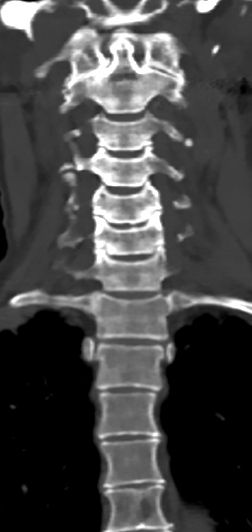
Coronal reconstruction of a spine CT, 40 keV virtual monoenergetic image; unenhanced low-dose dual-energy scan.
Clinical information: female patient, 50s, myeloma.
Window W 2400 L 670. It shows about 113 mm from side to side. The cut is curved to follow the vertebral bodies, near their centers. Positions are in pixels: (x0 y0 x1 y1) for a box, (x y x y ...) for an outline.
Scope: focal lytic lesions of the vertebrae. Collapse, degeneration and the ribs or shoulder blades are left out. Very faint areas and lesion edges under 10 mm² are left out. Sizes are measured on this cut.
The image shows C1 to T5.
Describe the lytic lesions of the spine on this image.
Focal osteolytic lesion, 9 x 5 mm, at (140 499 152 518).
In all, one focal osteolytic lesion on this image.